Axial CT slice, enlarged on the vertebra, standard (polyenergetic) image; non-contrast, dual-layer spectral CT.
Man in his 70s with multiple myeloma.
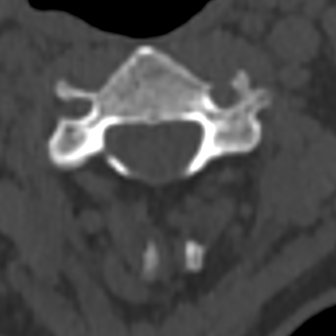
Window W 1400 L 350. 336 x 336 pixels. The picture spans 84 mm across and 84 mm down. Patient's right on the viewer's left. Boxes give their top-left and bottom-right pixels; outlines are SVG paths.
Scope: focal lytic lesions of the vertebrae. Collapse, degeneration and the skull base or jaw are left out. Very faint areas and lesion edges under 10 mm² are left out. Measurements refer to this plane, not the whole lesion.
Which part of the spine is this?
Cervical spine.
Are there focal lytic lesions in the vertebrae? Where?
No focal lytic lesion is marked on this image.